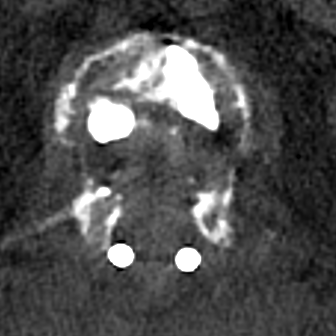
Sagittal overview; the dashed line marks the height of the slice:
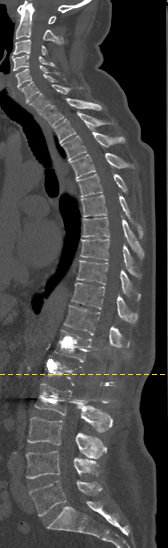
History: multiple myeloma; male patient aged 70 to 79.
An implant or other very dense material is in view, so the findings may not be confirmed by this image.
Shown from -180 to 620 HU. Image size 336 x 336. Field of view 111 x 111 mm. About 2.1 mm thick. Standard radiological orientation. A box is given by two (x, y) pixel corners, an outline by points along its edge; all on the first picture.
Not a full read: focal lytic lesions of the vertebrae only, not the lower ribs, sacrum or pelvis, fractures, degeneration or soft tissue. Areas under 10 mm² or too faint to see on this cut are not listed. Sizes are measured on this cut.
First image: axial CT of the spine, zoomed in, conventional reconstruction; low-dose technique without contrast.
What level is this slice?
The slice passes through L1.
Vertebra: (58, 34)-(249, 253).
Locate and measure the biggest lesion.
No lytic lesion was outlined on this cut.